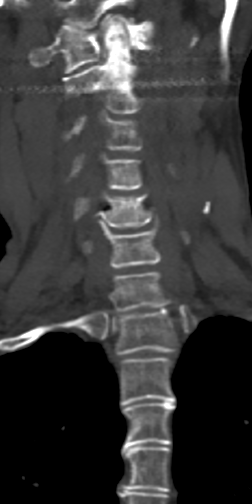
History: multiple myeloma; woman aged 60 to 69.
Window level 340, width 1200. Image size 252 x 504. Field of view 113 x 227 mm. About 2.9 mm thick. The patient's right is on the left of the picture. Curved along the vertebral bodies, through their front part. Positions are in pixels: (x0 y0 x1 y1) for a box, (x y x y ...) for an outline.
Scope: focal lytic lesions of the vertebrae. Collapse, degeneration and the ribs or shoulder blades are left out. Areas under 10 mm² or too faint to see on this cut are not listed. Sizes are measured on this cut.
Coronal reconstruction of a spine CT, conventional image; non-contrast, dual-layer spectral CT.
Vertebrae in view: C1 to T5.
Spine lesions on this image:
- 9 x 3 mm lytic lesion, at (117 300 136 306).
- 6 x 4 mm lytic lesion, at (153 425 164 437).
- 9 x 7 mm lytic lesion, at (143 469 161 484).